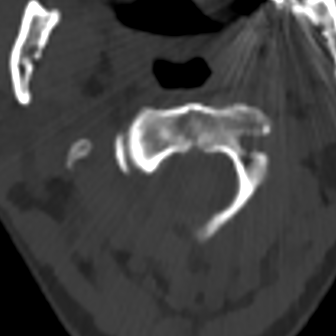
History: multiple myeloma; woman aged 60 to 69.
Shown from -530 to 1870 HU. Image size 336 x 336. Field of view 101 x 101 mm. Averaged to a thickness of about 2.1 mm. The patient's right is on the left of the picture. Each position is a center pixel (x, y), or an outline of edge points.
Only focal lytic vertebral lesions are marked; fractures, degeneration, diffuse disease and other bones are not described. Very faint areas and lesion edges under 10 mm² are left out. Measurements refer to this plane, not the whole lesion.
Spine CT, axial close-up, monoenergetic 40 keV image; unenhanced low-dose dual-energy scan.
Levels in the slice: C1 and C2.
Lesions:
[{"label": "focal osteolytic lesion", "size": "1.0 x 0.5 cm", "location": "outline (190, 110) (209, 118) (203, 122) (191, 117) (184, 130) (179, 131) (176, 120)"}]